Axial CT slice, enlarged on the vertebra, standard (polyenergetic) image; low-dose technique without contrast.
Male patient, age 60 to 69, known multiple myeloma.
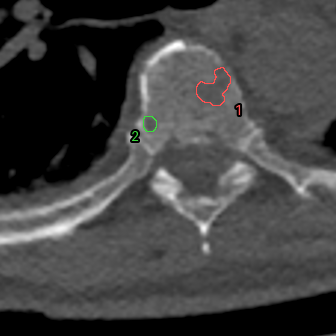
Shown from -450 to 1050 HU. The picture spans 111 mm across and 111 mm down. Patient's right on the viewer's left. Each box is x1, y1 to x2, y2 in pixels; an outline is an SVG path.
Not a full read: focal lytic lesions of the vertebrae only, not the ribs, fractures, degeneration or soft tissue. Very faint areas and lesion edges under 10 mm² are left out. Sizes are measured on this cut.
The slice lies in the thoracic spine.
Levels in the slice: T6 and T7.
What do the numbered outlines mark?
1. Focal lytic lesion, 12 x 10 mm, at x1=197 y1=68 x2=229 y2=104.
2. Focal lytic lesion, 5 x 4 mm, at x1=144 y1=117 x2=155 y2=130.